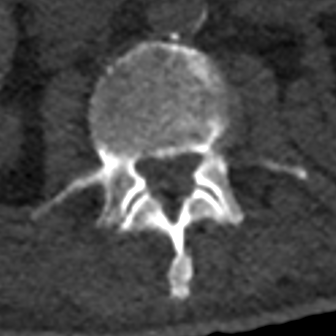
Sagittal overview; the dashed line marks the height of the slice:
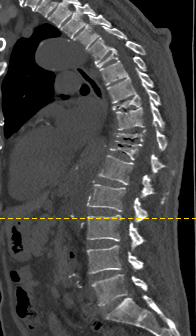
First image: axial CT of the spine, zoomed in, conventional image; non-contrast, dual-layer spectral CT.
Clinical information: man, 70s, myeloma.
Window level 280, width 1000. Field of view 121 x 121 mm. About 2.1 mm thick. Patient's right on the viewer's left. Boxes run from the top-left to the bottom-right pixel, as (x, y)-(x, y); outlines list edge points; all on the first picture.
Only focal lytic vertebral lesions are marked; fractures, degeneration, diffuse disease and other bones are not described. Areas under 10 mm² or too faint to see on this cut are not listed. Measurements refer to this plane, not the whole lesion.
Levels in the slice: L2 and L3.
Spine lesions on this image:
No lytic lesion is recorded on this cut.